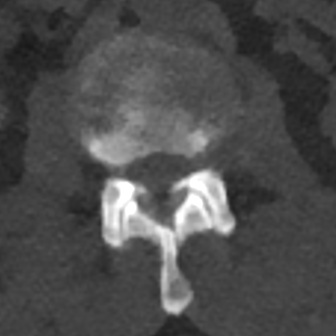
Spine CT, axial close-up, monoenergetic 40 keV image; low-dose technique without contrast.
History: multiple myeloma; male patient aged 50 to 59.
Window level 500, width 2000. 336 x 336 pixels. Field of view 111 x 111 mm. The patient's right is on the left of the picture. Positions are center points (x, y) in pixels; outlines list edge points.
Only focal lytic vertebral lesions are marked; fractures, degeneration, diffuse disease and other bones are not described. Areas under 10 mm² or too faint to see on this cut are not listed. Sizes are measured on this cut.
Region: lumbar spine.
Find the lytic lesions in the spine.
No lytic lesion is recorded on this cut.